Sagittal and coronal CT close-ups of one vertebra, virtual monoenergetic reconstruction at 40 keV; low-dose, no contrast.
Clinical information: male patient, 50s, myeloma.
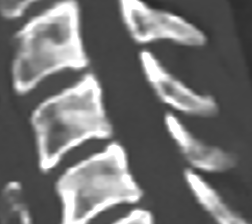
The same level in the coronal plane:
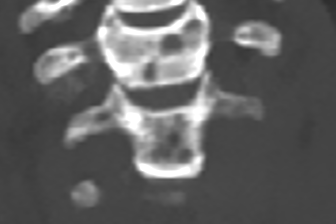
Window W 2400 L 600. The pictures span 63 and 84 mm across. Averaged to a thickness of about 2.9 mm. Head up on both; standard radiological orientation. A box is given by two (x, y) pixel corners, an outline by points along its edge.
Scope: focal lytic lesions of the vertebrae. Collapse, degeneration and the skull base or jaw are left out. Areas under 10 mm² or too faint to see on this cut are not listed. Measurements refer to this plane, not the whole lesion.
Region: cervical spine.
Centered on C4. Neighbors in view: C2, C3, C5 and C6.
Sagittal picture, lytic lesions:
- 5 x 4 mm lytic lesion, at (44, 24)-(62, 42).
- 12 x 4 mm lytic lesion, outline (50, 105) (54, 107) (54, 117) (63, 129) (58, 133) (58, 147) (53, 152) (47, 148) (51, 141) (51, 121) (44, 112).
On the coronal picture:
7 x 5 mm lytic lesion, outline (168, 34) (181, 34) (181, 45) (164, 54) (163, 38).
13 x 9 mm lytic lesion, outline (176, 116) (184, 124) (181, 144) (192, 156) (178, 163) (155, 163) (151, 159) (152, 150) (166, 140).
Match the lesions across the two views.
Sagittal (44, 24)-(62, 42) matches coronal (163, 34)-(182, 54); AP 5 mm, transverse 5 mm, craniocaudal 5 mm.
Sagittal (44, 105)-(63, 152) matches coronal (151, 116)-(192, 163); AP 5 mm, transverse 10 mm, craniocaudal 12 mm.